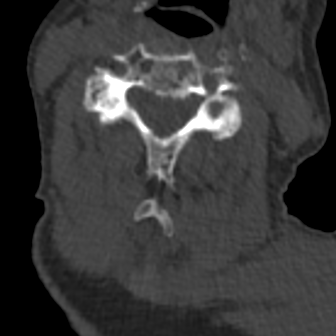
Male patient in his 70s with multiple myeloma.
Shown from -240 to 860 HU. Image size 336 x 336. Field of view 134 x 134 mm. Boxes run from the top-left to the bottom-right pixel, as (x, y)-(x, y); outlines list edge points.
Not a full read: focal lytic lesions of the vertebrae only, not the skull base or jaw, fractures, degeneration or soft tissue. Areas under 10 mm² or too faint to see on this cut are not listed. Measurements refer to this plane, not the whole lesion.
Spine CT, axial close-up, conventional image; unenhanced low-dose dual-energy scan.
Cervical spine.
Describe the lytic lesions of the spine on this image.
| Finding | Size | Location |
|---|---|---|
| focal lytic lesion | 6 x 5 mm | seen as 2 separate areas, of which the first was measured, (139, 61)-(152, 72) and (129, 52)-(140, 64) |
| focal lytic lesion | 8 x 7 mm | (172, 61)-(192, 79) |